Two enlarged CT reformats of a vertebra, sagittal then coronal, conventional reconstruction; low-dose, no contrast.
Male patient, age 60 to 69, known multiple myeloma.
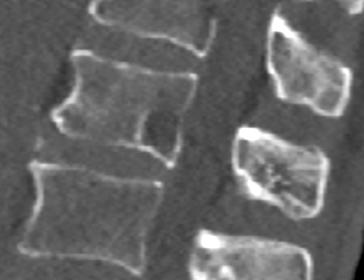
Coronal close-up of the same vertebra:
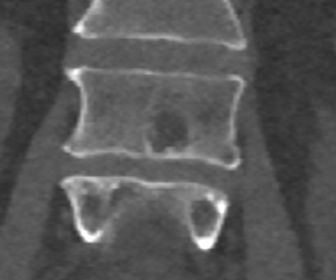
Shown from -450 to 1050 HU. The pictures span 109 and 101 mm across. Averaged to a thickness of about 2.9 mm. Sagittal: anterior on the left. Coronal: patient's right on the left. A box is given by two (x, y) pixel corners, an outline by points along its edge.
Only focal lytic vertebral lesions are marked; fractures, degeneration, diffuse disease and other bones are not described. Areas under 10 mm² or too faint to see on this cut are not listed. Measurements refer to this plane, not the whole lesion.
The pictures show the thoracic and lumbar spine.
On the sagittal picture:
16 x 10 mm lytic lesion, at (144, 100)-(179, 152).
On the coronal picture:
14 x 11 mm lytic lesion, at (150, 105)-(187, 151).
6 x 5 mm lytic lesion, at (84, 197)-(99, 214).
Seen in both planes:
The lesion at (144, 100)-(179, 152) (sagittal) is the one at (150, 105)-(187, 151) (coronal): 11 mm front to back, 11 mm side to side, 16 mm tall.